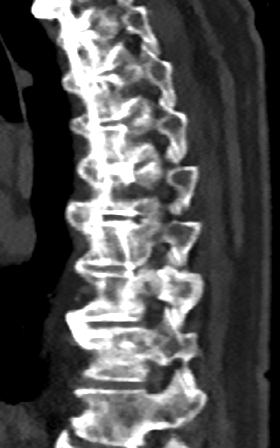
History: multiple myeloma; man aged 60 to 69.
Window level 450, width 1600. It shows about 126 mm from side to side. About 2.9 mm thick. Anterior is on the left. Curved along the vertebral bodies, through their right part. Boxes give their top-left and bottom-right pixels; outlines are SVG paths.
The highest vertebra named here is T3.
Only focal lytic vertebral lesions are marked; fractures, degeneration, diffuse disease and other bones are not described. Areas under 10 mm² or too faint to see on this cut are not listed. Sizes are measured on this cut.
Spine CT, sagittal reformat, 40 keV virtual monoenergetic image; low-dose, no contrast.
The image shows T3 to L1.
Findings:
Lytic lesion, 0.9 x 0.6 cm, at x1=163 y1=337 x2=180 y2=356.